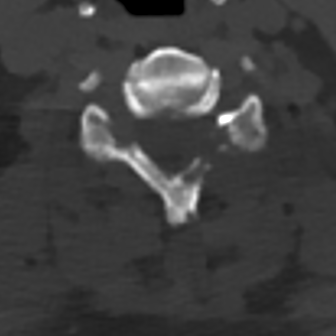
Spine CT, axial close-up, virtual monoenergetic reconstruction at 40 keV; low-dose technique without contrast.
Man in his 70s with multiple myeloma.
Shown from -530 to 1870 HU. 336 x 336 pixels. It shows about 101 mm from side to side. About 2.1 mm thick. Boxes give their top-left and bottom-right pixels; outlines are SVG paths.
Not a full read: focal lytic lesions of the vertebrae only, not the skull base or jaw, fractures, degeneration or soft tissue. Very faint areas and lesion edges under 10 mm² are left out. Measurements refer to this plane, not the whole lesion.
Cervical spine.
The slice cuts parts of C5 and C6.
Spine lesions on this image:
No lytic lesion is recorded on this cut.